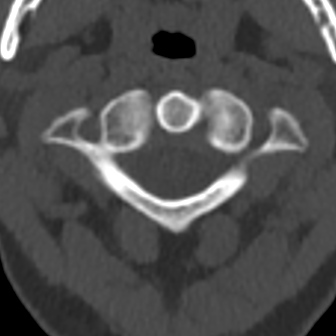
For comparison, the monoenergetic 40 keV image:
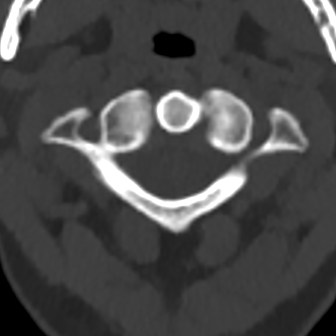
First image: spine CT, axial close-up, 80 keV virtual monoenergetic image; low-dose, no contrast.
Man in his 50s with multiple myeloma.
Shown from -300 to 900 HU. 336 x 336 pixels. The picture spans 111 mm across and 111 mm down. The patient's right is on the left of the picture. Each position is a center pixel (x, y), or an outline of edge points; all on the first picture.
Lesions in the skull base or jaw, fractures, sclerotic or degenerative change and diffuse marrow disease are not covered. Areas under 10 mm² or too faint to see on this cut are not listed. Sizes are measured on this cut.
Levels in the slice: C1 and C2.
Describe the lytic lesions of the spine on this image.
No lytic lesion is recorded on this cut.